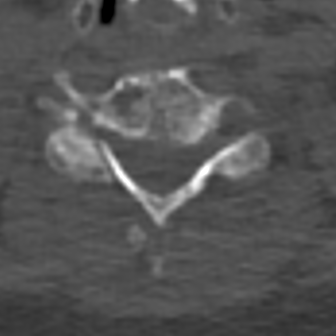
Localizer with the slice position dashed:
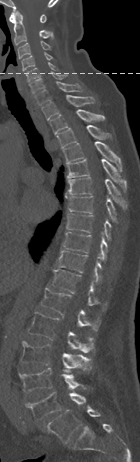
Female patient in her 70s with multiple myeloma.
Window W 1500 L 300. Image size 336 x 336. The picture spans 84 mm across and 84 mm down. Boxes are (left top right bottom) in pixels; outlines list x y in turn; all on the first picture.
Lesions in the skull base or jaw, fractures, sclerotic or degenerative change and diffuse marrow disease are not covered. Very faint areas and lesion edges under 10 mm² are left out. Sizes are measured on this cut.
First image: transverse CT image centered on the spine, standard (polyenergetic) image; non-contrast, dual-layer spectral CT.
The slice cuts parts of C5 and C6.
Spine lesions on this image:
[{"label": "focal osteolytic lesion", "size": "8 x 6 mm", "location": "outline (132 86 144 95 131 105 129 114 124 115 112 103 112 98)"}]